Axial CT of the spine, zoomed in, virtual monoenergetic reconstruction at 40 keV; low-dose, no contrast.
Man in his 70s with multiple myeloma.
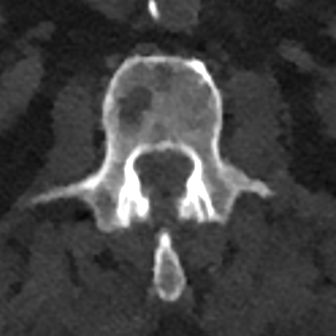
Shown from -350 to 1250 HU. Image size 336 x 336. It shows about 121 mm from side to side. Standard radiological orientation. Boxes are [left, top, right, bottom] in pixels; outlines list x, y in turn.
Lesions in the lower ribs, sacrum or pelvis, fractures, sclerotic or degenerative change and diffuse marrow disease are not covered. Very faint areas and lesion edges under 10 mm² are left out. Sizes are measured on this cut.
Region: lumbar spine.
The vertebra's cross-section is at [41, 57, 269, 229].
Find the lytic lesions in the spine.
Lytic lesion, 15 x 11 mm, at [119, 86, 151, 123]. 11 x 7 mm lytic lesion, at [154, 63, 172, 91].
Summary: two lytic lesions. The largest measures 15 x 11 mm.